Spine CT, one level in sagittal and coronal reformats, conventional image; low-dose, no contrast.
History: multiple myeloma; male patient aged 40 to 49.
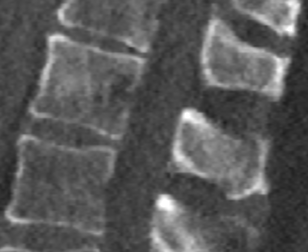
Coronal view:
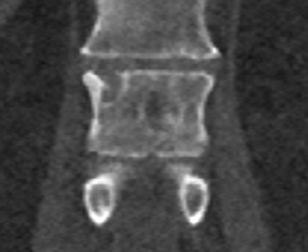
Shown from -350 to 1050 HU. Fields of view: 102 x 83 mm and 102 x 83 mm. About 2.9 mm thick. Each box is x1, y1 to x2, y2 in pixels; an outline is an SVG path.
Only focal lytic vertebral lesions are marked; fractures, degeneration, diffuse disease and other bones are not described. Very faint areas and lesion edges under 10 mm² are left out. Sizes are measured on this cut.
Region: thoracic and lumbar spine.
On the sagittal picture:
- Focal osteolytic lesion, 10 x 7 mm, at x1=108 y1=77 x2=130 y2=100.
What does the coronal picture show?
- Focal osteolytic lesion, 7 x 5 mm, at x1=145 y1=96 x2=162 y2=116.
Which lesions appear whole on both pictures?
The lesion at x1=108 y1=77 x2=130 y2=100 (sagittal) is the one at x1=145 y1=96 x2=162 y2=116 (coronal): 7 mm front to back, 6 mm side to side, 8 mm tall.